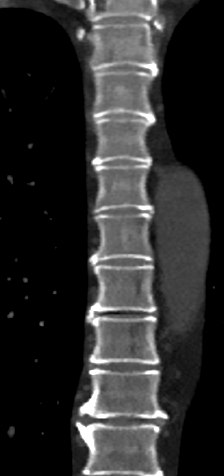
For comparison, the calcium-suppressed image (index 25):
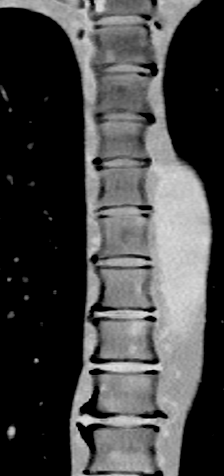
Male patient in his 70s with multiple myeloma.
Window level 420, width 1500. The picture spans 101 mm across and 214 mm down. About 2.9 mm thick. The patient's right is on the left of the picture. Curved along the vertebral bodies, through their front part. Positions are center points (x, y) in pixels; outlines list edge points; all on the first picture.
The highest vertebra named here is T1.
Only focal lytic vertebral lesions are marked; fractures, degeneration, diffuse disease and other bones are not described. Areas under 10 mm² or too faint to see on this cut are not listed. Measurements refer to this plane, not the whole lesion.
First image: spine CT, coronal reformat, monoenergetic 40 keV image; non-contrast, dual-layer spectral CT.
Levels shown: T1 to T10.
Findings:
Focal osteolytic lesion, partly visible, at center (99, 5).
Focal osteolytic lesion, 7 x 2 mm, at center (137, 286).
Focal osteolytic lesion, 8 x 6 mm, at center (136, 330).